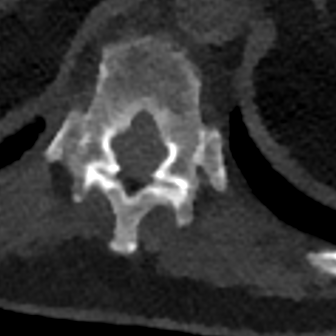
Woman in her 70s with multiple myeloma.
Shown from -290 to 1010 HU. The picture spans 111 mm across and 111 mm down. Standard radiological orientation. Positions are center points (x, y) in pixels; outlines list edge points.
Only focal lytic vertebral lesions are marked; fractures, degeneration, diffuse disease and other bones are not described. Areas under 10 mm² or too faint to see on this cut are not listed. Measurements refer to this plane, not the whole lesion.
Axial CT slice, enlarged on the vertebra, monoenergetic 40 keV image; unenhanced low-dose dual-energy scan.
Region: thoracic spine.
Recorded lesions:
No lytic lesion was outlined on this cut.